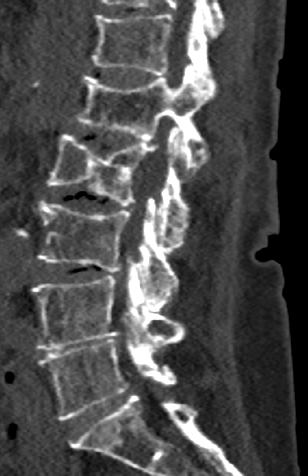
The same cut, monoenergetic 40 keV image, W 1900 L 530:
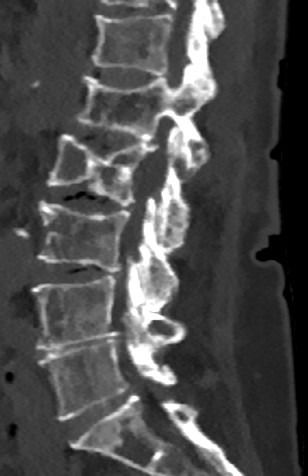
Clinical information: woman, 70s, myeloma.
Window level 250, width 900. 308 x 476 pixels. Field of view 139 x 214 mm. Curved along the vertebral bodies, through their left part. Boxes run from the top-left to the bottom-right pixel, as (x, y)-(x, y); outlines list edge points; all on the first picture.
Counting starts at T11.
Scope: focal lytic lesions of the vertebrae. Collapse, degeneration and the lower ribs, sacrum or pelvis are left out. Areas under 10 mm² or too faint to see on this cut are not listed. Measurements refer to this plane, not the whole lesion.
First image: sagittal reconstruction of a spine CT, conventional image; unenhanced low-dose dual-energy scan.
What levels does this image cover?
The image shows T11 to L5.
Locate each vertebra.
T11: (102, 0)-(223, 35)
T12: (92, 7)-(209, 74)
L1: (77, 66)-(214, 168)
L2: (48, 127)-(188, 253)
L3: (38, 199)-(178, 310)
L4: (32, 261)-(184, 353)
L5: (40, 340)-(175, 419)
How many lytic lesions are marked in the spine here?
Six focal lytic lesions.
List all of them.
- 7 by 4 mm focal lytic lesion, at (138, 43)-(147, 58).
- 32 by 14 mm focal lytic lesion, outline (99, 92) (104, 96) (112, 94) (115, 100) (121, 95) (129, 96) (132, 93) (137, 93) (147, 96) (149, 92) (153, 92) (158, 97) (158, 110) (149, 118) (149, 106) (136, 103) (138, 108) (143, 108) (141, 119) (119, 123) (107, 118) (111, 108) (104, 107) (100, 111) (99, 119) (95, 121) (90, 118) (90, 112) (94, 105) (94, 97); attenuation near 10 HU.
- 17 by 12 mm focal lytic lesion, in 2 parts (size of the first), (57, 144)-(84, 180) and outline (118, 155) (127, 155) (132, 160) (126, 164) (118, 164) (111, 178) (111, 184) (107, 185) (103, 182) (100, 169) (111, 167) (114, 163) (114, 159); attenuation near 60 HU.
- 21 by 17 mm focal lytic lesion, outline (60, 213) (76, 218) (69, 227) (69, 233) (72, 236) (79, 232) (80, 226) (83, 224) (87, 224) (91, 236) (88, 235) (86, 238) (81, 239) (79, 244) (73, 241) (67, 250) (67, 255) (60, 251) (58, 253) (59, 256) (57, 256) (50, 251) (49, 247) (51, 239) (54, 239) (58, 246) (60, 245) (62, 234) (56, 231) (47, 231) (46, 229); attenuation near 40 HU.
- 22 by 8 mm focal lytic lesion, at (46, 288)-(63, 336); attenuation near 20 HU.
- 10 by 5 mm focal lytic lesion, at (153, 321)-(171, 333).